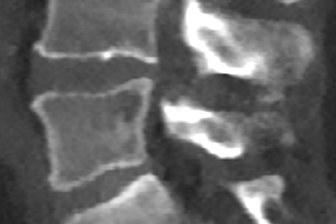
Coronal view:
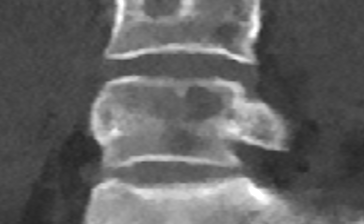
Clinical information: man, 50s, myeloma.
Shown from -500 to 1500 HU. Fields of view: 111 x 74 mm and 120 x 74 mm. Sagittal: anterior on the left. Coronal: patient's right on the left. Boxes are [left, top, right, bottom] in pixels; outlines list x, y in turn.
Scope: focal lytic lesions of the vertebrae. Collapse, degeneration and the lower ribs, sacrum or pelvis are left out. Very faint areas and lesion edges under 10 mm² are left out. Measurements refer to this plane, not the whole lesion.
Two enlarged CT reformats of a vertebra, sagittal then coronal, virtual monoenergetic reconstruction at 40 keV; low-dose, no contrast.
Lumbar spine.
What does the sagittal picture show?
| Finding | Size | Location |
|---|---|---|
| osteolytic lesion | 10 by 7 mm | outline [129, 90, 138, 95, 139, 104, 130, 121, 126, 121, 125, 113, 119, 107, 119, 96] |
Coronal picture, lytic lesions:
| Label | Size on this cut | Position |
|---|---|---|
| osteolytic lesion | 12 by 11 mm | outline [190, 87, 202, 87, 215, 93, 220, 99, 219, 110, 202, 120, 189, 118, 192, 106, 186, 101, 186, 94] |
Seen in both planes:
The lesion at [119, 90, 139, 121] (sagittal) is the one at [186, 87, 220, 120] (coronal): 7 mm front to back, 11 mm side to side, 11 mm tall.